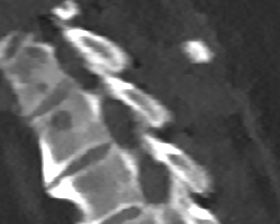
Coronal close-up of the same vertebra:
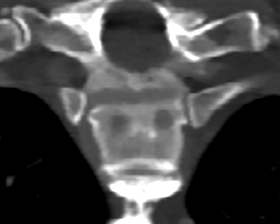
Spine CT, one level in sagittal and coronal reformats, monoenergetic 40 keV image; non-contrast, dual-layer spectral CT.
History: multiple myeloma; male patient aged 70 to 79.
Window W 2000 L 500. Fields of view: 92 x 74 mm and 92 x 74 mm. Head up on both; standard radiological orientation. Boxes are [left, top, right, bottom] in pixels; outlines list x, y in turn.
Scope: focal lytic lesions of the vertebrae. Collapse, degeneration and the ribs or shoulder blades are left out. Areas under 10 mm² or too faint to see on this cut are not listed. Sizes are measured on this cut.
Cervical and thoracic spine.
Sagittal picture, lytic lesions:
| Finding | Size | Location |
|---|---|---|
| focal lytic lesion | partly shown | outline [0, 2, 4, 5, 7, 18, 24, 26, 10, 30, 0, 38] |
| focal lytic lesion | 7 by 6 mm | [51, 111, 71, 130] |
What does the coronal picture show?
| Label | Size on this cut | Position |
|---|---|---|
| focal lytic lesion | 6 by 5 mm | [110, 115, 126, 133] |
| focal lytic lesion | 6 by 5 mm | [155, 110, 171, 128] |
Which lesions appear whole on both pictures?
The lesion at [51, 111, 71, 130] (sagittal) is the one at [155, 110, 171, 128] (coronal): 7 mm front to back, 5 mm side to side, 6 mm tall.